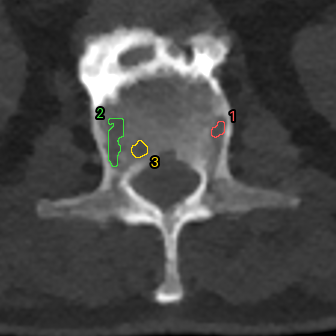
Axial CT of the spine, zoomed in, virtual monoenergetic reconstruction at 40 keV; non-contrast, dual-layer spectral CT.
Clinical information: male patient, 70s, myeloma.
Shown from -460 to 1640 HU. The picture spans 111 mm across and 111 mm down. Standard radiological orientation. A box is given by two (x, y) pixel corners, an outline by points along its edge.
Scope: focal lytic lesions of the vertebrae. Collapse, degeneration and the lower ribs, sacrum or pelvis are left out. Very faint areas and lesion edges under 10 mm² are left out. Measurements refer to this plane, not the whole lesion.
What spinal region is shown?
The slice lies in the lumbar spine.
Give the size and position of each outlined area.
1. 5 by 3 mm osteolytic lesion, at (212, 122)-(223, 136).
2. 16 by 4 mm osteolytic lesion, outline (110, 119) (122, 120) (122, 135) (116, 140) (119, 150) (115, 165) (109, 159) (109, 131) (114, 126) (113, 122) (109, 122).
3. 5 by 4 mm osteolytic lesion, at (132, 141)-(146, 156).